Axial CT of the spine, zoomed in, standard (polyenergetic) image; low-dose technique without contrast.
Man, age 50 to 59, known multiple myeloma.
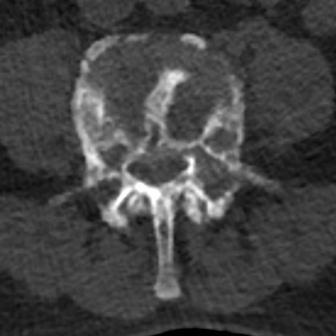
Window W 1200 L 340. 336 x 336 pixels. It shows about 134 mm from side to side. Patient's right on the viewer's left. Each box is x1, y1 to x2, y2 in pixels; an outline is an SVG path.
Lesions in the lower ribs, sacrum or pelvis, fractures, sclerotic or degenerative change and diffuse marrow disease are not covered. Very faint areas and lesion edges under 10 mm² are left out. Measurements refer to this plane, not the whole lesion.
Region: lumbar spine.
Levels in the slice: L3 and L4.
L4 lies at x1=54 y1=34 x2=277 y2=299.
Spine lesions on this image:
Lytic lesion, 0.9 x 0.7 cm, at x1=95 y1=183 x2=116 y2=204; about 0 HU inside. Lytic lesion, 1.0 x 0.6 cm, in 2 parts (size of the first), x1=105 y1=146 x2=126 y2=164 and x1=152 y1=127 x2=158 y2=144; about 60 HU inside. 1.3 x 0.6 cm lytic lesion, outline M227 174L235 178L231 185L219 190L214 198L210 196L205 190V186L216 182L218 178Z; about 40 HU inside. Lytic lesion, 1.0 x 0.6 cm, at x1=213 y1=131 x2=236 y2=147; about 80 HU inside.
Summary: four lytic lesions. Largest: 1.3 x 0.6 cm.